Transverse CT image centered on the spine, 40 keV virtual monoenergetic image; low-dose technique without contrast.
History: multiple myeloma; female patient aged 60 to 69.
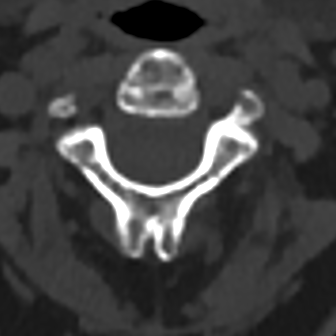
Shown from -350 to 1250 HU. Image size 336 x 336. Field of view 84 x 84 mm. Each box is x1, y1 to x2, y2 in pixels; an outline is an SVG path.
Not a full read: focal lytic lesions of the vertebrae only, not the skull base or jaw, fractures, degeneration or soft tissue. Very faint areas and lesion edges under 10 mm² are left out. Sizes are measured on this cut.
Level: C2.
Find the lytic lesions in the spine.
No lytic lesion was outlined on this cut.